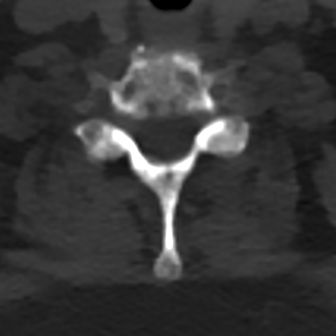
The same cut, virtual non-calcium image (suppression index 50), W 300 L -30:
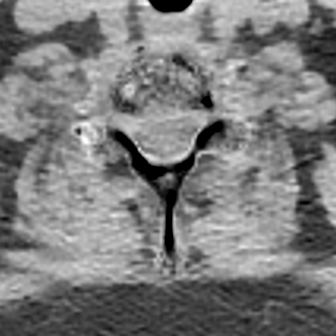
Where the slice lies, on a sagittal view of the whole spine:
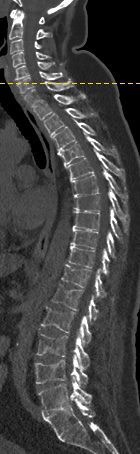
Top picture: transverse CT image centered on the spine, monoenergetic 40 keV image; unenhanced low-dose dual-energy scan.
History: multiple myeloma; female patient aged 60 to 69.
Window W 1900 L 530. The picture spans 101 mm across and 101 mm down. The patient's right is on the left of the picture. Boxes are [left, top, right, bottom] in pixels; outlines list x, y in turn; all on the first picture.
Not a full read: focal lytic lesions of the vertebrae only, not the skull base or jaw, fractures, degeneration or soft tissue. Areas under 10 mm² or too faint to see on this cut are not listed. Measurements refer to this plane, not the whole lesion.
The slice cuts parts of C6 and C7.
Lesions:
[{"label": "focal osteolytic lesion", "size": "6 x 4 mm", "location": "[122, 82, 137, 99]"},
{"label": "focal osteolytic lesion", "size": "6 x 4 mm", "location": "[179, 72, 196, 87]"}]